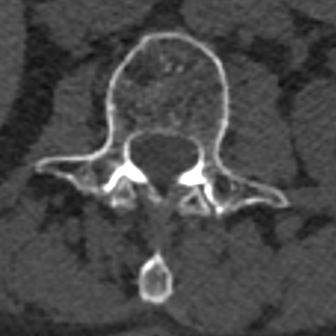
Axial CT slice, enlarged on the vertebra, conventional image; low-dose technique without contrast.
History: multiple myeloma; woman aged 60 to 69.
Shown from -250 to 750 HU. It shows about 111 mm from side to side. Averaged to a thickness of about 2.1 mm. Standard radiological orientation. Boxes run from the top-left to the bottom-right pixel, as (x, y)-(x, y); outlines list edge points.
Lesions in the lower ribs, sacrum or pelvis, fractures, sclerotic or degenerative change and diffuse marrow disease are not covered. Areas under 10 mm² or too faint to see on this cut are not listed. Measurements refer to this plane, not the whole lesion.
The slice lies in the lumbar spine.
The slice cuts parts of L1 and L2.
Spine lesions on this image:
| Label | Size on this cut | Position |
|---|---|---|
| focal osteolytic lesion | 13 mm | outline (117, 96) (134, 101) (138, 107) (146, 107) (150, 113) (138, 115) (129, 109) (128, 112) (135, 123) (131, 129) (125, 129) (115, 103) |
| focal osteolytic lesion | 18 mm | (124, 54)-(176, 85) |
| focal osteolytic lesion | 6 mm | (184, 60)-(196, 72) |